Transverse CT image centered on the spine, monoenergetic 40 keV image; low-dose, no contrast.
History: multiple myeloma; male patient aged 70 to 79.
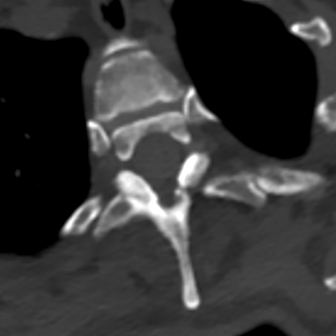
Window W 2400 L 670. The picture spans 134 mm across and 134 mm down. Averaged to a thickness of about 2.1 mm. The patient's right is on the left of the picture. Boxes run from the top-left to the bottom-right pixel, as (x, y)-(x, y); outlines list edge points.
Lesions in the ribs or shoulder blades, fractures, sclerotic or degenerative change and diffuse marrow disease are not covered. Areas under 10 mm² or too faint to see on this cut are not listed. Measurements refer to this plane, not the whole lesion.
Thoracic spine.
The slice cuts parts of T1, T2, T3 and T4.
Spine lesions on this image:
No focal lytic lesion is marked on this image.